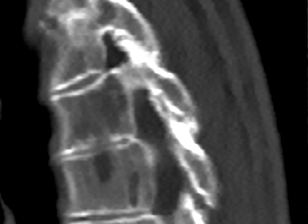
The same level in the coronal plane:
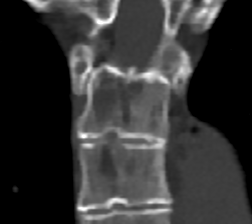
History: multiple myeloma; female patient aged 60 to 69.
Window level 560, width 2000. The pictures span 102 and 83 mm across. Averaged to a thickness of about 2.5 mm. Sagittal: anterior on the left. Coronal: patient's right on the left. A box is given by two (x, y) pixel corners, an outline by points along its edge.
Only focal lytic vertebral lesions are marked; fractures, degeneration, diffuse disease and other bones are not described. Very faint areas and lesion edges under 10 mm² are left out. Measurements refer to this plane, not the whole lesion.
Spine CT, one level in sagittal and coronal reformats, virtual monoenergetic reconstruction at 40 keV; non-contrast, dual-layer spectral CT.
The pictures show the thoracic spine.
Centered on T5. Neighbors in view: T4, T6 and T7.
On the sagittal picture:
- 1.5 x 0.9 cm osteolytic lesion, outline (110, 77) (115, 80) (118, 87) (109, 92) (111, 101) (117, 104) (121, 96) (126, 102) (116, 112) (116, 120) (113, 123) (108, 122) (107, 118) (101, 114) (97, 99) (97, 94) (104, 90) (107, 79).
- 1.0 x 0.6 cm osteolytic lesion, at (94, 152)-(111, 181).
- 1.1 x 0.3 cm osteolytic lesion, at (129, 172)-(138, 205).
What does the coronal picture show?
1.8 x 1.4 cm osteolytic lesion, outline (103, 73) (106, 73) (108, 77) (120, 79) (126, 85) (142, 85) (141, 90) (127, 100) (129, 122) (123, 120) (123, 103) (120, 99) (115, 101) (104, 115) (98, 115) (95, 111) (95, 99) (102, 88).
1.0 x 0.6 cm osteolytic lesion, at (98, 148)-(115, 178).
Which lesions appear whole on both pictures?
Sagittal (97, 77)-(126, 123) matches coronal (95, 73)-(142, 122); AP 10 mm, transverse 16 mm, craniocaudal 16 mm.
The lesion at (94, 152)-(111, 181) (sagittal) is the one at (98, 148)-(115, 178) (coronal): 6 mm front to back, 6 mm side to side, 10 mm tall.